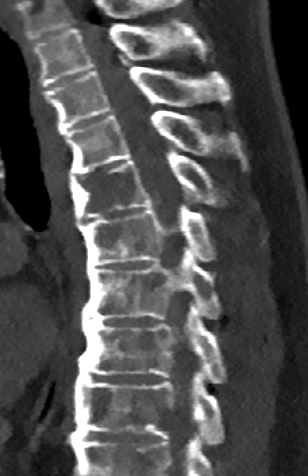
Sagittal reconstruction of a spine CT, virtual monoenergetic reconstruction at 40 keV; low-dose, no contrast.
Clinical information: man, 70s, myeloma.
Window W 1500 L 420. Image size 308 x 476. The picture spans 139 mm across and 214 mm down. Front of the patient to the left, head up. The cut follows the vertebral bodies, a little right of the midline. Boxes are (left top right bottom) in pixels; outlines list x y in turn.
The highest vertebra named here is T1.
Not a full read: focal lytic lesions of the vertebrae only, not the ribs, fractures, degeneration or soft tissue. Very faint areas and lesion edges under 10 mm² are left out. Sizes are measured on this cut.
Levels shown: T1 to T10.
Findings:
Lytic lesion, partly shown, at (32 0 44 13). Lytic lesion, 8 x 6 mm, at (65 100 77 114). 12 x 5 mm lytic lesion, at (106 126 118 151). Lytic lesion, 27 x 18 mm, outline (126 171 131 171 133 174 135 185 128 205 113 203 105 209 86 211 86 205 91 200 91 192 84 188 82 181 92 172 106 172 110 175). Lytic lesion, 14 x 11 mm, at (96 224 122 249). 6 x 5 mm lytic lesion, at (134 240 144 251). 10 x 6 mm lytic lesion, at (143 273 163 290). Lytic lesion, 9 x 8 mm, in 2 parts (size of the first), (138 331 154 350) and (158 330 166 338). Lytic lesion, 17 x 9 mm, at (91 388 111 422). 6 x 4 mm lytic lesion, at (130 410 141 422). Lytic lesion, 12 x 6 mm, at (156 406 170 430). 7 x 3 mm lytic lesion, at (138 456 150 465).
Total: twelve lytic lesions.